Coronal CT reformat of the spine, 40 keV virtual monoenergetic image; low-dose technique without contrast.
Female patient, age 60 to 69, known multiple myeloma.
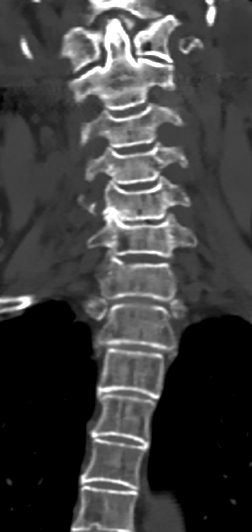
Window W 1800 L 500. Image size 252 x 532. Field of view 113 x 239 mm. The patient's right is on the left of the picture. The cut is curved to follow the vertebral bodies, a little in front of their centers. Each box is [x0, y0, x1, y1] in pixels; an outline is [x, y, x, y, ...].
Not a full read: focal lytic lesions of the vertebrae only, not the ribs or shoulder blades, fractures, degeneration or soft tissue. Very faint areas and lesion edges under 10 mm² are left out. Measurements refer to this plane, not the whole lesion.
The image shows C1 to T5.
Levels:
C1: [64, 16, 202, 69]; C2: [69, 18, 174, 109]; C3: [82, 104, 182, 147]; C4: [86, 143, 187, 183]; C5: [80, 177, 189, 220]; C6: [88, 215, 198, 257]; C7: [100, 255, 176, 300]; T1: [99, 303, 176, 349]; T2: [97, 349, 163, 397]; T3: [92, 394, 154, 441]; T4: [82, 439, 143, 487]; T5: [73, 486, 137, 531]
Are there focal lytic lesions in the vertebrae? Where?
| Label | Size on this cut | Position |
|---|---|---|
| osteolytic lesion | 11 x 8 mm | [109, 71, 132, 89] |
| osteolytic lesion | 8 x 2 mm | [106, 122, 122, 126] |
| osteolytic lesion | 6 x 4 mm | [140, 114, 150, 124] |
| osteolytic lesion | 8 x 5 mm | [118, 232, 129, 250] |
| osteolytic lesion | 7 x 4 mm | [105, 328, 120, 336] |
| osteolytic lesion | 8 x 5 mm | [159, 328, 171, 345] |
| osteolytic lesion | 5 x 3 mm | [106, 375, 113, 384] |
| osteolytic lesion | 5 x 4 mm | seen as 2 separate areas, of which the first was measured, [127, 359, 136, 367] and [127, 372, 133, 383] |
| osteolytic lesion | 14 x 4 mm | [147, 360, 158, 389] |
| osteolytic lesion | 9 x 3 mm | [119, 457, 126, 475] |
| osteolytic lesion | 8 x 6 mm | [84, 509, 100, 521] |